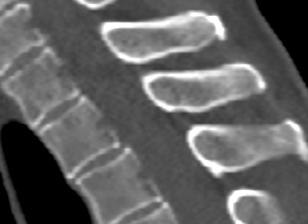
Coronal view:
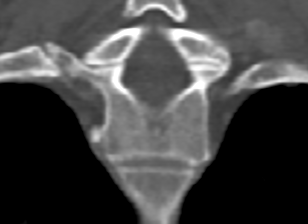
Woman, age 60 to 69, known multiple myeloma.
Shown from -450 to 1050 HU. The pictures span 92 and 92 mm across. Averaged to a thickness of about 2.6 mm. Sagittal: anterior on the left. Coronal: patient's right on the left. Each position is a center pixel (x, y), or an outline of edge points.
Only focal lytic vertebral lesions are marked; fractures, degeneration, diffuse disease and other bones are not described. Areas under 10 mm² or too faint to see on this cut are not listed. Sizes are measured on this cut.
Two enlarged CT reformats of a vertebra, sagittal then coronal, standard (polyenergetic) image; low-dose, no contrast.
Region: cervical and thoracic spine.
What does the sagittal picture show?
No focal lytic lesion is marked on this image.
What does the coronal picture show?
No lytic lesion was outlined on this cut.